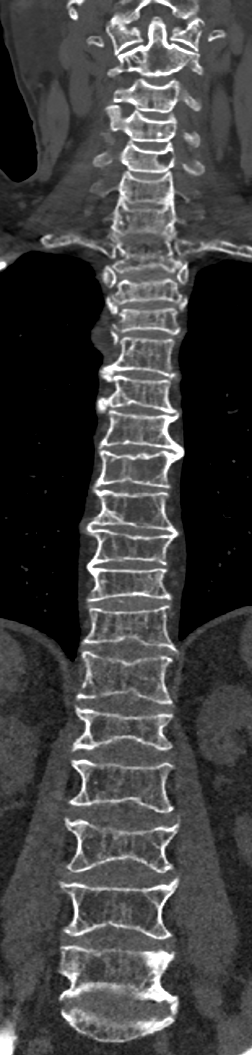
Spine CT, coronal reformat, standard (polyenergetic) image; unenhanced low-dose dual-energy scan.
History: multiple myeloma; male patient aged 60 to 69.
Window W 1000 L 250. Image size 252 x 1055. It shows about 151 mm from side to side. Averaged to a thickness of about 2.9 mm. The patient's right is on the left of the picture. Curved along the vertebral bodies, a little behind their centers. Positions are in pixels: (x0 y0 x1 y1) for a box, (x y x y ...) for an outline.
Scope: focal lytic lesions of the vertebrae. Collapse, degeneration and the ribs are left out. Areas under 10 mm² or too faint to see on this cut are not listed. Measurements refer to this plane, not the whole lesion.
Vertebrae in view: C1 to L5.
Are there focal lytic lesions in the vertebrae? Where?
- Lytic lesion, 7 x 3 mm, at (132 60 142 65).
- Lytic lesion, 16 x 9 mm, at (150 44 165 70).
- Lytic lesion, 5 x 3 mm, at (148 100 153 107).
- Lytic lesion, 5 x 3 mm, at (169 89 174 97).
- Lytic lesion, 5 x 3 mm, at (143 124 147 131).
- Lytic lesion, 10 x 8 mm, at (157 151 171 165).
- Lytic lesion, 8 x 3 mm, at (138 194 150 198).
- Lytic lesion, 12 x 8 mm, seen as 2 separate areas, of which the first was measured, (119 212 132 230) and (137 217 142 226).
- Lytic lesion, 8 x 5 mm, at (137 244 150 251).
- Lytic lesion, 4 x 3 mm, at (122 285 128 290).
- Lytic lesion, 8 x 6 mm, at (160 284 170 295).
- Lytic lesion, 10 x 5 mm, at (166 313 173 328).
- Lytic lesion, 6 x 3 mm, at (125 341 130 350).
- Lytic lesion, 4 x 3 mm, at (135 343 140 349).
- Lytic lesion, 5 x 3 mm, at (140 357 145 365).
- Lytic lesion, 13 x 5 mm, at (157 346 165 367).
- Lytic lesion, 11 x 4 mm, at (145 385 152 402).
- Lytic lesion, 13 x 5 mm, at (114 419 129 436).
- Lytic lesion, 7 x 5 mm, at (143 432 153 440).
- Lytic lesion, 20 x 13 mm, seen as 2 separate areas, of which the first was measured, (133 457 165 479) and (106 459 122 478).
- Lytic lesion, 25 x 15 mm, seen as 3 separate areas, of which the first was measured, outline (144 497 149 497 149 506 153 505 157 509 151 511 153 515 149 522 145 522 142 519 128 521 116 510 117 499 119 498 122 499 123 506 126 507 127 499 142 499), (107 496 114 509) and (154 521 160 525).
- Lytic lesion, 19 x 10 mm, seen as 3 separate areas, of which the first was measured, (137 539 164 556), (115 537 129 555) and (103 538 113 556).
- Lytic lesion, 16 x 11 mm, seen as 2 separate areas, of which the first was measured, (104 572 124 593) and (128 574 133 587).
- Lytic lesion, 19 x 9 mm, seen as 3 separate areas, of which the first was measured, (142 612 162 639), (94 613 105 638) and (106 616 114 637).
- Lytic lesion, 17 x 11 mm, at (82 675 106 694).
- Lytic lesion, 15 x 8 mm, at (91 717 105 740).
- Lytic lesion, 13 x 8 mm, seen as 2 separate areas, of which the first was measured, (143 720 157 739) and (129 721 141 735).
- Lytic lesion, 20 x 14 mm, at (86 769 113 799).
- Lytic lesion, 13 x 3 mm, seen as 2 separate areas, of which the first was measured, (155 771 160 792) and (141 775 145 787).
- Lytic lesion, 18 x 11 mm, seen as 6 separate areas, of which the first was measured, (83 831 101 859), outline (147 843 154 846 160 851 157 858 162 859 162 866 158 866 157 859 147 861 144 857 139 856 137 854 137 850 142 852 145 850), (122 840 131 851), (106 834 111 847), (153 833 160 844) and (111 849 117 854).
- Lytic lesion, 28 x 16 mm, seen as 2 separate areas, of which the first was measured, outline (137 892 140 892 145 897 146 901 153 904 157 910 155 923 150 929 145 929 139 924 133 922 132 906 129 899 124 899 116 903 119 895 126 898) and outline (102 891 104 891 106 897 105 904 111 907 109 918 101 922 82 919 80 915 84 915 86 913 80 909 80 898 76 894 78 893 82 896 88 892 96 893).
- Lytic lesion, 5 x 2 mm, at (65 952 68 959).
- Lytic lesion, 15 x 12 mm, seen as 4 separate areas, of which the first was measured, (85 957 105 981), (110 954 118 967), (76 977 83 985) and (78 955 82 962).